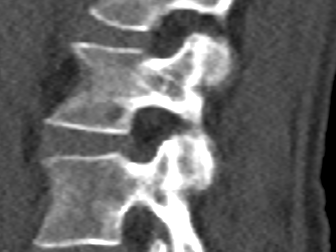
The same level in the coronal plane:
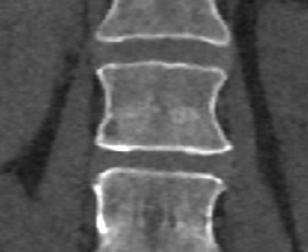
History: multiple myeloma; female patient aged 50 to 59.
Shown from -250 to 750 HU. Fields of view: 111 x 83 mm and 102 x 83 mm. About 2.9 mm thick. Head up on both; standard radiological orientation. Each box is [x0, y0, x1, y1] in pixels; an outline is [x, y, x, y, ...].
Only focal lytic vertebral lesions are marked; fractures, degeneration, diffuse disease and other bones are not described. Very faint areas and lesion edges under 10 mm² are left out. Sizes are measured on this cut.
Spine CT, one level in sagittal and coronal reformats, conventional reconstruction; low-dose, no contrast.
The pictures show the lumbar spine.
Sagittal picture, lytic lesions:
Osteolytic lesion, 0.6 x 0.4 cm, at [107, 105, 120, 121].
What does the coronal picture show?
Partly visible osteolytic lesion, at [159, 0, 170, 11]. Osteolytic lesion, 0.5 x 0.3 cm, at [106, 121, 116, 136].
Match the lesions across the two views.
Sagittal [107, 105, 120, 121] matches coronal [106, 121, 116, 136]; AP 4 mm, transverse 3 mm, craniocaudal 5 mm.